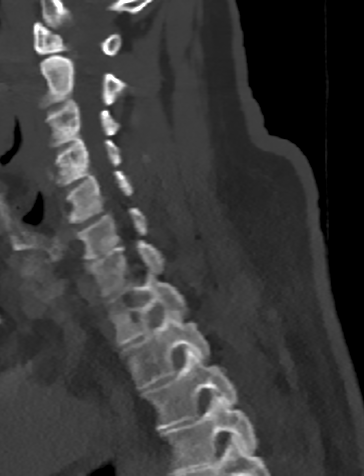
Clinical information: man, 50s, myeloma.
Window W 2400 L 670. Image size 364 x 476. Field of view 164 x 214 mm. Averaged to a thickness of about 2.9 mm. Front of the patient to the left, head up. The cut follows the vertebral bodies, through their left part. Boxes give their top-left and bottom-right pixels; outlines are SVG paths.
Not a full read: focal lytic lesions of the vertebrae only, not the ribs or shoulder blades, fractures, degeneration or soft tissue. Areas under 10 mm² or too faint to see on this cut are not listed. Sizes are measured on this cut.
Sagittal reconstruction of a spine CT, virtual monoenergetic reconstruction at 40 keV; low-dose technique without contrast.
Levels shown: C1 to T5.
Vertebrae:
C1: x1=34 y1=23 x2=120 y2=55
C2: x1=41 y1=56 x2=124 y2=103
C3: x1=47 y1=100 x2=118 y2=146
C4: x1=56 y1=138 x2=120 y2=184
C5: x1=67 y1=171 x2=131 y2=222
C6: x1=76 y1=208 x2=146 y2=259
C7: x1=91 y1=240 x2=163 y2=295
T1: x1=108 y1=274 x2=185 y2=343
T2: x1=125 y1=310 x2=209 y2=388
T3: x1=143 y1=350 x2=235 y2=429
T4: x1=163 y1=397 x2=255 y2=473
T5: x1=177 y1=437 x2=270 y2=475
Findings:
10 x 6 mm focal lytic lesion, at x1=123 y1=292 x2=142 y2=307.
Summary: one focal lytic lesion.